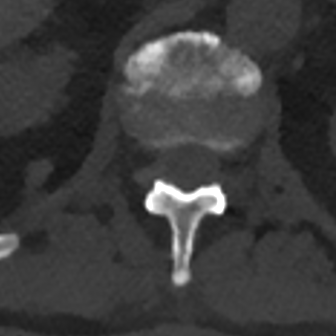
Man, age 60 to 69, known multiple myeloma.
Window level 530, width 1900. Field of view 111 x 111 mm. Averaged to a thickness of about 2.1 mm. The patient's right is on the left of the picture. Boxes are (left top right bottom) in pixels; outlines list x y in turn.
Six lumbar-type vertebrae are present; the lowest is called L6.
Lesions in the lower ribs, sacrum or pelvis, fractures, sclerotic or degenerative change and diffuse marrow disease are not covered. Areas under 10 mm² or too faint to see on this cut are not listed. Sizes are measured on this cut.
Transverse CT image centered on the spine, monoenergetic 40 keV image; unenhanced low-dose dual-energy scan.
Region: lumbar spine.
Lesions:
No lytic lesion was outlined on this cut.